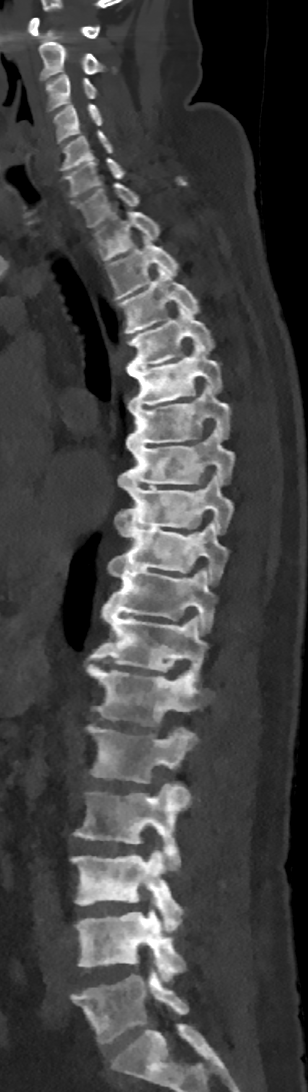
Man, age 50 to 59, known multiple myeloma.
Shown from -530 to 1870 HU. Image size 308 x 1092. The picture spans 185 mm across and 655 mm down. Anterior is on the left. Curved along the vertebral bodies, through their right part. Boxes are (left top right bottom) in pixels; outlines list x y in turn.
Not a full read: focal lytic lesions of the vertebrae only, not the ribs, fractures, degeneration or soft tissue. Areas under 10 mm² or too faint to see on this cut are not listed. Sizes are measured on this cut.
Spine CT, sagittal reformat, 40 keV virtual monoenergetic image; non-contrast, dual-layer spectral CT.
Levels shown: C1 to L5.
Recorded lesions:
9 by 6 mm focal lytic lesion, at (79 169 93 178). Focal lytic lesion, 12 by 9 mm, at (100 221 118 235). 7 by 4 mm focal lytic lesion, at (132 264 139 273). Focal lytic lesion, 7 by 5 mm, at (153 288 161 299). 14 by 8 mm focal lytic lesion, at (95 812 107 833). Focal lytic lesion, 10 by 5 mm, at (89 1000 98 1013).
In all, six focal lytic lesions on this image. The largest measures 14 by 8 mm.